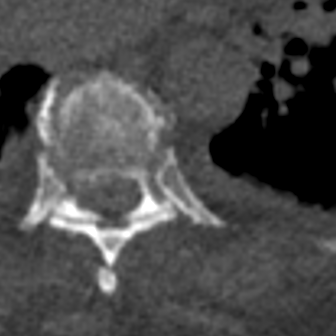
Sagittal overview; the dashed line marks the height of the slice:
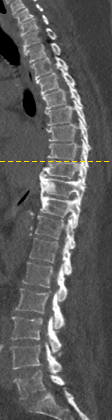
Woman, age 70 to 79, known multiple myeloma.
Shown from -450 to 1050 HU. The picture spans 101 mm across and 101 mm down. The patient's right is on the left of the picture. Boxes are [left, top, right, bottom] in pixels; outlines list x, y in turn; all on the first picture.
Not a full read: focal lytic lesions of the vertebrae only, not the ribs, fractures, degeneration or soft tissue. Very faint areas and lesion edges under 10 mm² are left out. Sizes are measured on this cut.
First image: transverse CT image centered on the spine, conventional image; low-dose, no contrast.
Levels in the slice: T6, T7 and T8.
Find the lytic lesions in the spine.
No lytic lesion is recorded on this cut.